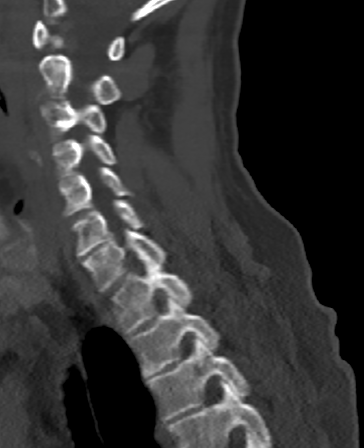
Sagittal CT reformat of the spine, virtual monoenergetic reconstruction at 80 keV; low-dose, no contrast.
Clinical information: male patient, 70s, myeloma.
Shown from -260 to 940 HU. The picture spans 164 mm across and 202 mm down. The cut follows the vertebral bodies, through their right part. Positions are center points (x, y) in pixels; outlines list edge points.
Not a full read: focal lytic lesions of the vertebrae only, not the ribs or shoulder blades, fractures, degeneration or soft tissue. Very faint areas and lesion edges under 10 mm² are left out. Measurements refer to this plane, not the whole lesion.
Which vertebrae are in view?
Levels shown: C1 to T4.
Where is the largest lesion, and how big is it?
No focal lytic lesion is marked on this image.